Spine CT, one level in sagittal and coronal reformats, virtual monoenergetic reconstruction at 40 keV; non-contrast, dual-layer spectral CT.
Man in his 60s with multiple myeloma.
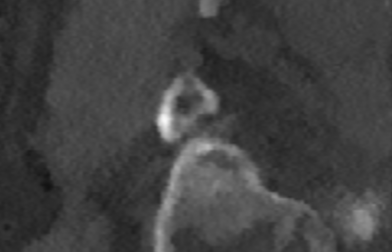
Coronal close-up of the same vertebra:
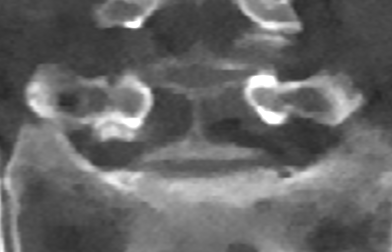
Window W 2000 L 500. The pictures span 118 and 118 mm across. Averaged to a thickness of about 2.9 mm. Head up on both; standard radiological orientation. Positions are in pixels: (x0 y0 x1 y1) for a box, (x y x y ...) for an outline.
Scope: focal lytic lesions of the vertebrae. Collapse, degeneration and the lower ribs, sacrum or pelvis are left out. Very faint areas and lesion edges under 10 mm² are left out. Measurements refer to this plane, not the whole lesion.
Region: lumbar spine.
Centered on L5. Also in view: L4.
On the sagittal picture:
Lytic lesion, 7 x 5 mm, at (177 96 198 112).
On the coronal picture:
Lytic lesion, 6 x 5 mm, at (59 94 78 111).
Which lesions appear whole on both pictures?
Sagittal (177 96 198 112) matches coronal (59 94 78 111); AP 6 mm, transverse 6 mm, craniocaudal 5 mm.